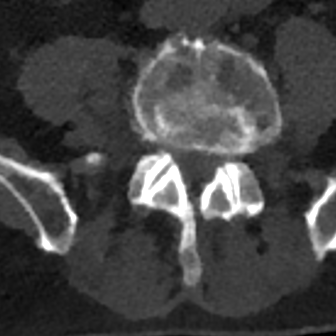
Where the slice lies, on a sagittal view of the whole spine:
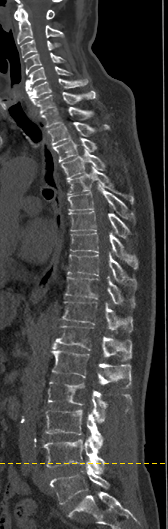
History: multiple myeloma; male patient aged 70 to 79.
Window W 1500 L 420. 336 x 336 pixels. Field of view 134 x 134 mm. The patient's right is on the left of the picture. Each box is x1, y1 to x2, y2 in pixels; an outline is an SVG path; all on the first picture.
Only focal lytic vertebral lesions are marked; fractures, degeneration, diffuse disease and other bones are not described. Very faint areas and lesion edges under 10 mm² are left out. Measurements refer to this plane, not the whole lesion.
Top picture: axial CT of the spine, zoomed in, monoenergetic 40 keV image; unenhanced low-dose dual-energy scan.
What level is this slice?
The slice cuts parts of L4 and L5.
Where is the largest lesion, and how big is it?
1.4 x 0.8 cm focal lytic lesion, in 2 parts (size of the first), x1=216 y1=58 x2=236 y2=91 and x1=257 y1=114 x2=269 y2=130.
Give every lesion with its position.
1.2 x 0.9 cm focal lytic lesion, at x1=166 y1=63 x2=192 y2=91.
1.4 x 0.8 cm focal lytic lesion, in 2 parts (size of the first), x1=216 y1=58 x2=236 y2=91 and x1=257 y1=114 x2=269 y2=130.